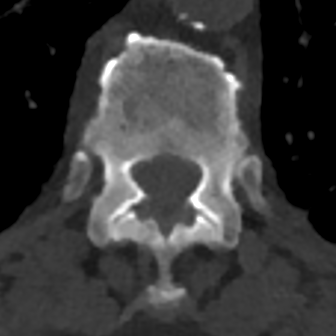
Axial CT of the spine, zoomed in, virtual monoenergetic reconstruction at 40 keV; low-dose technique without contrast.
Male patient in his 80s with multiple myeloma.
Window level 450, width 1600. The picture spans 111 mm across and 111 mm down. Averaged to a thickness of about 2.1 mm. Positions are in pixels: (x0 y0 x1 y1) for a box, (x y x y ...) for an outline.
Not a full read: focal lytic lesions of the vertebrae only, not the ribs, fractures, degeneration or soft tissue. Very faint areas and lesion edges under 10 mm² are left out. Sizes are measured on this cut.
Thoracic spine.
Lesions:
No lytic lesion was outlined on this cut.